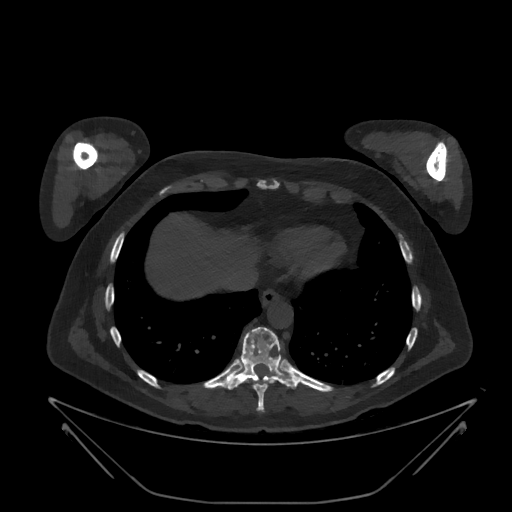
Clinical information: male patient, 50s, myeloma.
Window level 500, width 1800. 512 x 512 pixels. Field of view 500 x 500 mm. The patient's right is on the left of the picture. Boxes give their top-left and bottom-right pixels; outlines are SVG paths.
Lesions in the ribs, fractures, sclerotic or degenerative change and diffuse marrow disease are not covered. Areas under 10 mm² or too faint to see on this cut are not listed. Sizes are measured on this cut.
Axial CT slice of the trunk, 40 keV virtual monoenergetic image; non-contrast, dual-layer spectral CT.
Thoracic spine.
The vertebra's cross-section is at x1=228 y1=327 x2=296 y2=388.
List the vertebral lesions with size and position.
Lytic lesion, 6 x 3 mm, at x1=247 y1=338 x2=249 y2=343. Lytic lesion, 10 x 5 mm, in 2 parts (size of the first), x1=253 y1=346 x2=258 y2=355 and x1=254 y1=334 x2=259 y2=343. 7 x 6 mm lytic lesion, at x1=263 y1=334 x2=269 y2=339. Lytic lesion, 13 x 10 mm, at x1=269 y1=345 x2=279 y2=357.
Summary: four lytic lesions. Largest: 13 x 10 mm.